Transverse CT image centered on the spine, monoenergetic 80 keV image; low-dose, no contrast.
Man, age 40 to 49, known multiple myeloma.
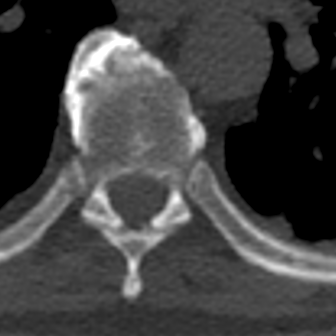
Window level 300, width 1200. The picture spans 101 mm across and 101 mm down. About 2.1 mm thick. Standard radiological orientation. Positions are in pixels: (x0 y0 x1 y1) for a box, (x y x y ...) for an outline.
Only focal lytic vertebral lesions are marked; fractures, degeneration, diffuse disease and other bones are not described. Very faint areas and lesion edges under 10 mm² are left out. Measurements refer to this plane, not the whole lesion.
Region: thoracic spine.
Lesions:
No lytic lesion was outlined on this cut.